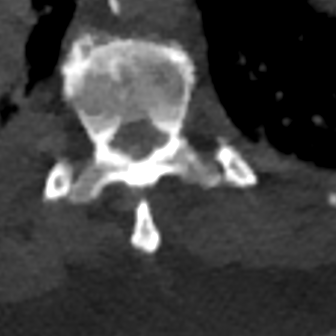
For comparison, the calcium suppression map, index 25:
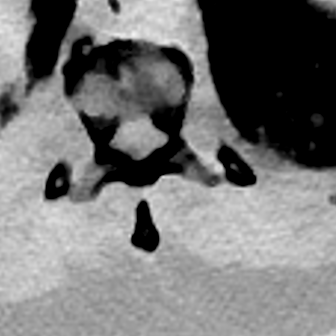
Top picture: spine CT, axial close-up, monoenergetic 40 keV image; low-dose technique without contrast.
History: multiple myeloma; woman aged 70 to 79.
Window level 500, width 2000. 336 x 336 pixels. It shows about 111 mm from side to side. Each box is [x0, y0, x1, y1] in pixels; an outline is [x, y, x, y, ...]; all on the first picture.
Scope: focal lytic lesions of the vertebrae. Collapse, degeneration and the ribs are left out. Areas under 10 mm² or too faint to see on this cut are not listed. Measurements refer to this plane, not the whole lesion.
The slice lies in the thoracic spine.
Spine lesions on this image:
Osteolytic lesion, 6 x 4 mm, at [151, 69, 166, 83].